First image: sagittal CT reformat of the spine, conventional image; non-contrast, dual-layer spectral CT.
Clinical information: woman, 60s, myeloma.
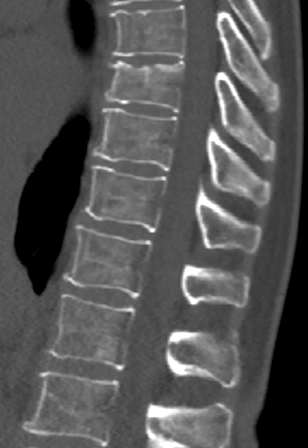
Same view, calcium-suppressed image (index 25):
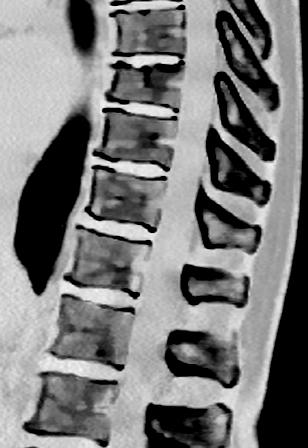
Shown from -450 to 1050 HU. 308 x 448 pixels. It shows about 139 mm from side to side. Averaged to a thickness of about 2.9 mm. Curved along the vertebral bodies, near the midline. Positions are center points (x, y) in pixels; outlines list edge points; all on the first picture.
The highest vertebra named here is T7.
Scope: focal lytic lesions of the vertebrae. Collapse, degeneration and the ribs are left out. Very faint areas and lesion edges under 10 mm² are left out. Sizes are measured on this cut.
Vertebrae in view: T7 to L2.
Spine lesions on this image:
| Label | Size on this cut | Position |
|---|---|---|
| focal lytic lesion | 7 by 4 mm | center (169, 129) |
| focal lytic lesion | 8 by 4 mm | center (97, 205) |
| focal lytic lesion | 11 by 6 mm | center (154, 207) |